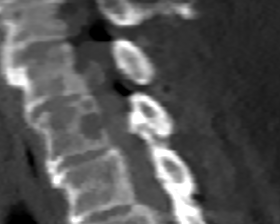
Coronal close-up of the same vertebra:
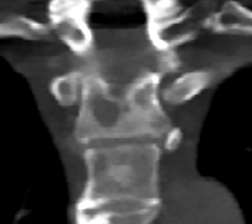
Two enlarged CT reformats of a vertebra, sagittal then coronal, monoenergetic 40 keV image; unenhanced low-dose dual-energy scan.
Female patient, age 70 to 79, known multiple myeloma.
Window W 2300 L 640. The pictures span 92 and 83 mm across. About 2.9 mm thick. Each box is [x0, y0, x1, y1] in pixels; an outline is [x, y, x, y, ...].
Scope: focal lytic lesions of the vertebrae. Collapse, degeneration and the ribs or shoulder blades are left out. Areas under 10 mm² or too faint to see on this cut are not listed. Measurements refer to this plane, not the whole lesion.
Region: cervical and thoracic spine.
Centered on T2. Neighbors in view: C7, T1, T3 and T4.
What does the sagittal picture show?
10 mm focal osteolytic lesion, outline [88, 114, 96, 115, 101, 123, 98, 131, 100, 138, 93, 140, 85, 137, 81, 132, 81, 117].
6 mm focal osteolytic lesion, at [102, 164, 112, 182].
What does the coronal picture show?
12 mm focal osteolytic lesion, outline [97, 94, 115, 103, 119, 109, 112, 126, 103, 126, 94, 114, 91, 101].
8 mm focal osteolytic lesion, at [94, 156, 106, 177].
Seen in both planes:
The lesion at [81, 114, 101, 140] (sagittal) is the one at [91, 94, 119, 126] (coronal): 7 mm front to back, 9 mm side to side, 11 mm tall.
The lesion at [102, 164, 112, 182] (sagittal) is the one at [94, 156, 106, 177] (coronal): 3 mm front to back, 4 mm side to side, 7 mm tall.